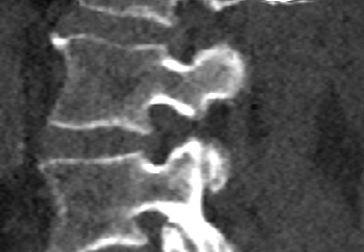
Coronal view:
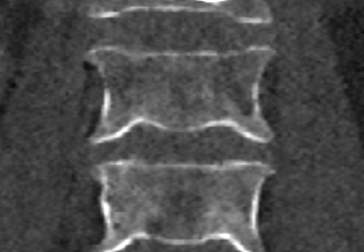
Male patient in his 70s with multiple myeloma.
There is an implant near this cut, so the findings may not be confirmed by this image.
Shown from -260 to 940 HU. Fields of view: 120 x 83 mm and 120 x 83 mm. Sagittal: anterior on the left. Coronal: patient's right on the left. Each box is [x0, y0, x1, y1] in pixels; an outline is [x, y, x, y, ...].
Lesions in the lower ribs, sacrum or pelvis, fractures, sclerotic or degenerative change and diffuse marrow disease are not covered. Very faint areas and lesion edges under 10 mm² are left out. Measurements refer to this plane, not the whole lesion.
Sagittal and coronal CT close-ups of one vertebra, standard (polyenergetic) image; non-contrast, dual-layer spectral CT.
The pictures show the lumbar spine.
The pictures are centered on L3. Also in view: L2, L4 and L5.
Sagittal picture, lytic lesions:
- 11 by 8 mm focal osteolytic lesion, outline [110, 77, 137, 77, 140, 81, 122, 101, 118, 101, 112, 98, 109, 91].
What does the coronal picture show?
- 13 by 6 mm focal osteolytic lesion, in 2 parts (size of the first), outline [229, 82, 237, 82, 245, 89, 246, 98, 251, 100, 249, 114, 243, 114, 232, 99] and [220, 58, 233, 74].